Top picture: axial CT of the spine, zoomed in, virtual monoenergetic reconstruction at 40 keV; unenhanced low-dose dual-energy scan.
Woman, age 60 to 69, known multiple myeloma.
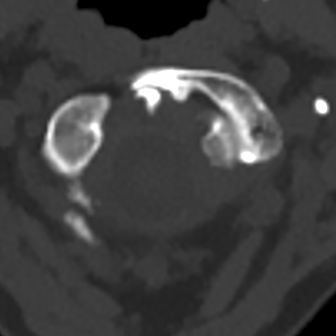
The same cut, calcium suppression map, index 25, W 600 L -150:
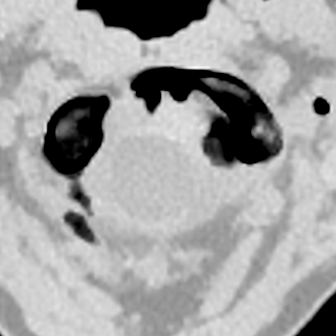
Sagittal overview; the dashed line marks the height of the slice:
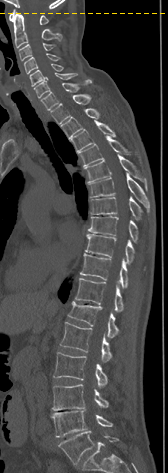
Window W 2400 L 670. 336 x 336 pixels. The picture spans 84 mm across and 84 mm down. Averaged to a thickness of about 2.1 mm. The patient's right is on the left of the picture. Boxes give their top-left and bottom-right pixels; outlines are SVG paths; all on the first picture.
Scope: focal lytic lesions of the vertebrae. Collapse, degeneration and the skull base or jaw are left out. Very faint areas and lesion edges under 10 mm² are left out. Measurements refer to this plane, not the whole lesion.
Level: C1.
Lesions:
No lytic lesion was outlined on this cut.